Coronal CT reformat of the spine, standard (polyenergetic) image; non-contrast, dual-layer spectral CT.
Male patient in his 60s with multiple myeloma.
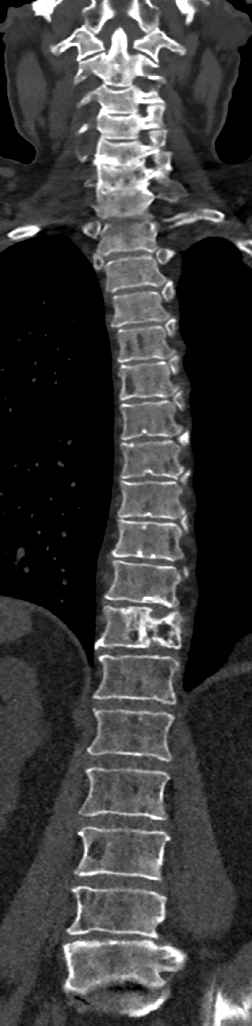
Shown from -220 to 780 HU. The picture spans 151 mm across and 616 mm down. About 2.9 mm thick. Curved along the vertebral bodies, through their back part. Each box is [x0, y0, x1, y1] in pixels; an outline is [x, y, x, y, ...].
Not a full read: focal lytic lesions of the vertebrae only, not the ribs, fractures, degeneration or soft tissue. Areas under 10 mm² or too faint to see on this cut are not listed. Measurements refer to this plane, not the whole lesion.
Levels shown: C1 to L5.
Lesions:
8 x 5 mm osteolytic lesion, at [111, 73, 122, 82]. Osteolytic lesion, 8 x 4 mm, at [126, 340, 132, 353]. Osteolytic lesion, 9 x 4 mm, at [137, 335, 143, 348]. 10 x 6 mm osteolytic lesion, at [126, 376, 135, 392]. Osteolytic lesion, 5 x 3 mm, at [164, 416, 169, 424]. 9 x 3 mm osteolytic lesion, at [169, 536, 174, 550]. Osteolytic lesion, 6 x 4 mm, at [130, 632, 136, 639]. Osteolytic lesion, 7 x 6 mm, seen as 2 separate areas, of which the first was measured, [160, 625, 169, 635] and [165, 636, 176, 642]. Osteolytic lesion, 6 x 4 mm, at [105, 799, 111, 809]. Osteolytic lesion, 6 x 3 mm, at [133, 785, 138, 793]. 4 x 4 mm osteolytic lesion, at [153, 787, 159, 793]. 10 x 7 mm osteolytic lesion, at [89, 842, 100, 858]. 7 x 4 mm osteolytic lesion, at [79, 892, 86, 902]. 7 x 4 mm osteolytic lesion, at [80, 917, 86, 928]. 6 x 3 mm osteolytic lesion, at [90, 892, 94, 900].
In all, 15 osteolytic lesions on this image.